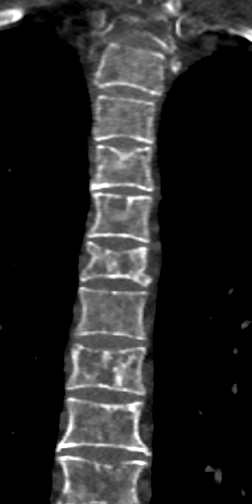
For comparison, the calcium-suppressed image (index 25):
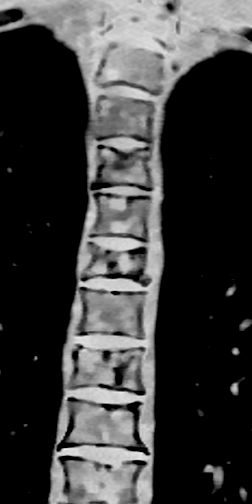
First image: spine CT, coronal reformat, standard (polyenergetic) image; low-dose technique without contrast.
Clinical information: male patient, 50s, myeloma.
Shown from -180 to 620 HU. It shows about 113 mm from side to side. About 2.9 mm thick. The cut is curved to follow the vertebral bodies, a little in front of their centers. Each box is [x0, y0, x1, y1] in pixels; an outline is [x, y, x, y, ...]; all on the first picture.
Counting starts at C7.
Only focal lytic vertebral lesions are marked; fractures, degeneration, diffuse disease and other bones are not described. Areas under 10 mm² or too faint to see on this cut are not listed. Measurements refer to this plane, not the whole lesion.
Levels shown: C7 to T10.
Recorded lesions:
| Label | Size on this cut | Position |
|---|---|---|
| lytic lesion | partly visible | seen as 4 separate areas, outline [67, 0, 136, 0, 139, 4, 141, 0, 167, 0, 161, 5, 162, 11, 145, 12, 145, 17, 131, 13, 118, 17, 133, 24, 153, 18, 167, 22, 171, 32, 166, 38, 159, 38, 147, 30, 125, 29, 123, 34, 107, 36, 115, 27, 115, 21, 107, 22, 104, 10, 99, 9, 94, 13, 93, 30, 106, 46, 97, 66, 92, 68, 89, 60, 91, 49, 79, 48, 76, 43, 77, 36, 89, 29, 89, 23, 65, 19], outline [132, 38, 149, 38, 165, 50, 166, 53, 121, 44], [163, 60, 175, 86] and [107, 71, 117, 79] |
| lytic lesion | 0.7 x 0.4 cm | [100, 100, 112, 114] |
| lytic lesion | 1.1 x 0.8 cm | seen as 2 separate areas, of which the first was measured, [123, 161, 145, 181] and [101, 149, 115, 158] |
| lytic lesion | 0.7 x 0.4 cm | [109, 199, 123, 208] |
| lytic lesion | 0.8 x 0.5 cm | [111, 222, 127, 232] |
| lytic lesion | 0.6 x 0.2 cm | [125, 217, 136, 222] |
| lytic lesion | 0.8 x 0.4 cm | [89, 265, 106, 275] |
| lytic lesion | 0.8 x 0.6 cm | [117, 255, 133, 272] |
| lytic lesion | 1.0 x 0.6 cm | [89, 310, 101, 330] |
| lytic lesion | 2.0 x 1.4 cm | outline [81, 350, 99, 353, 99, 362, 95, 364, 98, 367, 106, 367, 114, 354, 119, 357, 114, 361, 114, 366, 112, 368, 114, 378, 111, 382, 100, 382, 96, 378, 97, 372, 91, 374, 85, 370, 78, 361] |
| lytic lesion | 0.4 x 0.3 cm | [130, 360, 136, 367] |
| lytic lesion | 1.8 x 1.1 cm | seen as 3 separate areas, of which the first was measured, outline [84, 405, 88, 409, 93, 407, 101, 408, 99, 414, 92, 414, 90, 417, 83, 419, 82, 422, 84, 426, 78, 429, 84, 431, 86, 434, 94, 436, 94, 440, 86, 440, 82, 436, 72, 435, 74, 431, 78, 429, 76, 427, 76, 418, 83, 412], [122, 419, 132, 433] and [99, 424, 109, 440] |
| lytic lesion | partly visible | outline [86, 463, 92, 464, 97, 472, 101, 472, 103, 469, 109, 470, 108, 472, 116, 481, 126, 479, 128, 485, 121, 489, 116, 503, 108, 503, 105, 500, 98, 499, 94, 493, 88, 492, 83, 484, 72, 481, 70, 475, 81, 473, 83, 465] |